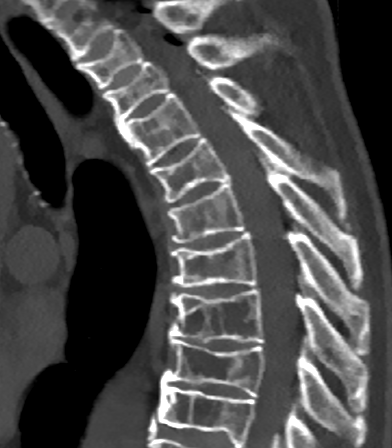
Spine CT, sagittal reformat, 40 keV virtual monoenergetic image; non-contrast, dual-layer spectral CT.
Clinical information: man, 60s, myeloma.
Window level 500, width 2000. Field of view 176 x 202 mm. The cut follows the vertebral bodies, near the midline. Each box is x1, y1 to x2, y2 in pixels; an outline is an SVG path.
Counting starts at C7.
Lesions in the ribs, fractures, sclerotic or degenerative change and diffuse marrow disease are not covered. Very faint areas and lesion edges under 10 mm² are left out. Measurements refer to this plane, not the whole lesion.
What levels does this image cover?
Vertebrae in view: C7 to T11.
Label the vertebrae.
C7: x1=23 y1=0 x2=65 y2=24
T1: x1=48 y1=0 x2=111 y2=59
T2: x1=77 y1=0 x2=212 y2=88
T3: x1=103 y1=36 x2=251 y2=127
T4: x1=120 y1=77 x2=258 y2=164
T5: x1=150 y1=113 x2=345 y2=220
T6: x1=168 y1=172 x2=362 y2=287
T7: x1=172 y1=233 x2=369 y2=354
T8: x1=170 y1=289 x2=366 y2=408
T9: x1=163 y1=340 x2=364 y2=445
T10: x1=148 y1=380 x2=314 y2=447
T11: x1=149 y1=439 x2=278 y2=447
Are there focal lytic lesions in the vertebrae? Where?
Partly shown focal osteolytic lesion, at x1=46 y1=0 x2=52 y2=8.
6 by 5 mm focal osteolytic lesion, at x1=72 y1=10 x2=84 y2=22.
5 by 4 mm focal osteolytic lesion, at x1=92 y1=12 x2=101 y2=21.
5 by 3 mm focal osteolytic lesion, at x1=97 y1=69 x2=108 y2=75.
6 by 4 mm focal osteolytic lesion, at x1=118 y1=97 x2=127 y2=109.
13 by 10 mm focal osteolytic lesion, outline M151 119L156 121V125L151 126L147 132L141 134H150L158 140L152 147L142 141L136 130L137 128L143 129L144 123Z.
14 by 8 mm focal osteolytic lesion, at x1=168 y1=164 x2=194 y2=190.
5 by 5 mm focal osteolytic lesion, at x1=194 y1=219 x2=204 y2=229.
7 by 4 mm focal osteolytic lesion, at x1=227 y1=210 x2=236 y2=224.
14 by 9 mm focal osteolytic lesion, in 2 parts (size of the first), x1=185 y1=256 x2=214 y2=275 and x1=222 y1=250 x2=234 y2=262.
33 by 16 mm focal osteolytic lesion, outline M243 300H247L249 306L245 321L253 320L256 327L254 334L241 335L226 331L216 334L207 319L201 329L194 333L184 330L187 324L185 320L196 310L215 308L221 311L223 303Z.
24 by 11 mm focal osteolytic lesion, in 2 parts (size of the first), x1=183 y1=348 x2=230 y2=378 and x1=242 y1=353 x2=258 y2=378.
15 by 12 mm focal osteolytic lesion, in 2 parts (size of the first), x1=194 y1=399 x2=221 y2=425 and x1=175 y1=395 x2=188 y2=422.
14 by 6 mm focal osteolytic lesion, at x1=236 y1=405 x2=249 y2=433.